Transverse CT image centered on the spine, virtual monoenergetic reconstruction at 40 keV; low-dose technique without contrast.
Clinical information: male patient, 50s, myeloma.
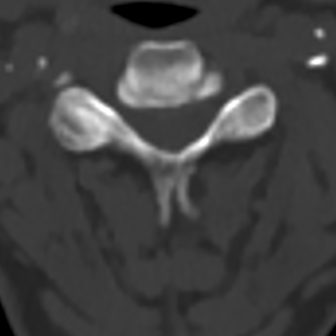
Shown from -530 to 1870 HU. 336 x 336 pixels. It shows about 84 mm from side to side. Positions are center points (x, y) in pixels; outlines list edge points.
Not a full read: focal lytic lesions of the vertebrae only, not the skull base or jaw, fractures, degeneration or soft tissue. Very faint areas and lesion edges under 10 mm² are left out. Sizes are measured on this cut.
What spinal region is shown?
The slice lies in the cervical spine.
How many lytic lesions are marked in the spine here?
No focal lytic lesion is marked on this image.